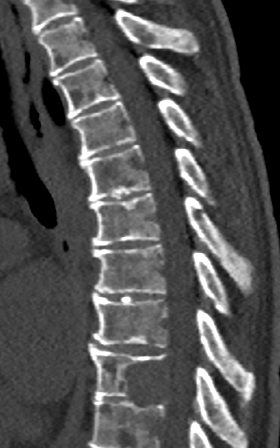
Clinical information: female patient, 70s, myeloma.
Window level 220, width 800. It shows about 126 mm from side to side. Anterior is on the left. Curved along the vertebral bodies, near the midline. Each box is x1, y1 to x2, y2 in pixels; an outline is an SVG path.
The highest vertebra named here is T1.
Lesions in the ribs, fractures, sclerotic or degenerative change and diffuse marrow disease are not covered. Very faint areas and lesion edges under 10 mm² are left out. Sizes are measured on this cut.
Sagittal reconstruction of a spine CT, conventional image; non-contrast, dual-layer spectral CT.
Vertebrae in view: T1 to T10.
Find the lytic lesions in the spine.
Osteolytic lesion, 5 by 4 mm, at x1=56 y1=55 x2=64 y2=65.
Osteolytic lesion, 8 by 6 mm, at x1=71 y1=89 x2=83 y2=106.
Osteolytic lesion, 12 by 4 mm, at x1=88 y1=136 x2=113 y2=148.
Osteolytic lesion, 10 by 7 mm, at x1=99 y1=164 x2=118 y2=181.
Osteolytic lesion, 8 by 6 mm, at x1=128 y1=155 x2=144 y2=169.
Osteolytic lesion, 10 by 3 mm, at x1=106 y1=315 x2=113 y2=336.
Osteolytic lesion, 26 by 13 mm, seen as 2 separate areas, of which the first was measured, outline M171 355L178 360L176 367L171 373L166 374L161 379L151 381L146 389L141 392H130L128 390L129 387L125 378V370L128 366L149 360H163Z and x1=104 y1=360 x2=115 y2=376.
Osteolytic lesion, 5 by 4 mm, at x1=101 y1=404 x2=111 y2=412.
Osteolytic lesion, partly visible, at x1=119 y1=429 x2=135 y2=447.
Osteolytic lesion, 9 by 6 mm, at x1=147 y1=417 x2=159 y2=436.